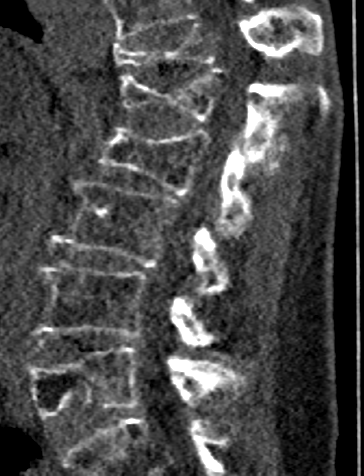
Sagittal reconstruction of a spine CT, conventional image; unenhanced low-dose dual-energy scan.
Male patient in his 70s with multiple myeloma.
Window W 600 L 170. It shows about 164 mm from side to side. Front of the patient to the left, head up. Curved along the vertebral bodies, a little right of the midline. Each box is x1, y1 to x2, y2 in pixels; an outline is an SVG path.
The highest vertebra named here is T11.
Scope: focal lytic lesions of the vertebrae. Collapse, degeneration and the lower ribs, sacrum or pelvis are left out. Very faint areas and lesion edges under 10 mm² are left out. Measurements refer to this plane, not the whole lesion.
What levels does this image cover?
Vertebrae in view: T11 to L5.
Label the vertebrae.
T11: x1=105 y1=0 x2=252 y2=39
T12: x1=113 y1=5 x2=323 y2=65
L1: x1=122 y1=68 x2=328 y2=167
L2: x1=99 y1=127 x2=249 y2=233
L3: x1=51 y1=181 x2=227 y2=293
L4: x1=34 y1=262 x2=212 y2=347
L5: x1=31 y1=347 x2=245 y2=417
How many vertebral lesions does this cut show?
Six osteolytic lesions.
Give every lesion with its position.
- Osteolytic lesion, 7 by 3 mm, at x1=131 y1=93 x2=145 y2=100.
- Osteolytic lesion, 11 by 6 mm, at x1=190 y1=91 x2=213 y2=104; about 20 HU inside.
- Osteolytic lesion, 12 by 7 mm, at x1=110 y1=139 x2=134 y2=161; about -20 HU inside.
- Osteolytic lesion, 10 by 7 mm, at x1=168 y1=166 x2=186 y2=184; about -20 HU inside.
- Osteolytic lesion, 22 by 6 mm, seen as 2 separate areas, of which the first was measured, x1=87 y1=233 x2=136 y2=246 and x1=113 y1=202 x2=149 y2=221; about 0 HU inside.
- Osteolytic lesion, 22 by 14 mm, seen as 2 separate areas, of which the first was measured, x1=36 y1=372 x2=78 y2=407 and x1=87 y1=361 x2=97 y2=366; about -60 HU inside.